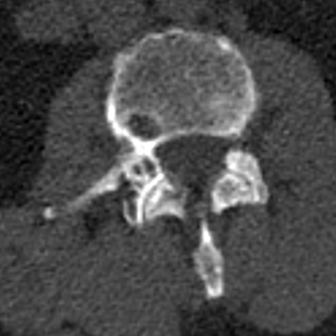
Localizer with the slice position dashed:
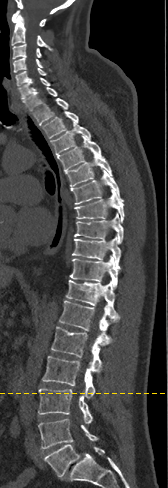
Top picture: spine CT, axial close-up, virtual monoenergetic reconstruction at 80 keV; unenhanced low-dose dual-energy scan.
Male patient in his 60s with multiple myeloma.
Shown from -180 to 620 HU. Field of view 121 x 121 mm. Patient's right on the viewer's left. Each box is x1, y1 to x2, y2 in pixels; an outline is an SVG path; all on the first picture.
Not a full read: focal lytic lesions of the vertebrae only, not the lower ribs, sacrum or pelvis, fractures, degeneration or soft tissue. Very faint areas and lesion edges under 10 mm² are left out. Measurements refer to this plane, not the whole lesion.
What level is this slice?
Levels in the slice: L2 and L3.
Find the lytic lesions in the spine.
- 1.1 x 0.6 cm osteolytic lesion, in 2 parts (size of the first), outline M134 116L141 120L146 118L147 125L149 127L155 126L160 132L150 137L141 135L137 131V124L132 121Z and x1=121 y1=182 x2=133 y2=200.